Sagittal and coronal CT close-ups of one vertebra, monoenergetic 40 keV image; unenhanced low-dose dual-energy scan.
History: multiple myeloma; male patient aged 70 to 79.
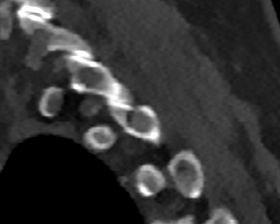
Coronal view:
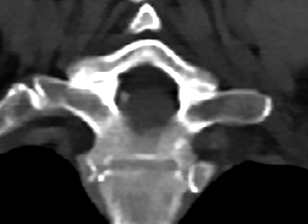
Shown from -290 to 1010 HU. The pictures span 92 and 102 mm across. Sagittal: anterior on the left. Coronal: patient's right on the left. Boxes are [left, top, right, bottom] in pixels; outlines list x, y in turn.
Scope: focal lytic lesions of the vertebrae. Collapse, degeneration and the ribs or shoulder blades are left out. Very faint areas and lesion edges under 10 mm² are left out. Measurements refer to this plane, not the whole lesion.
Region: cervical and thoracic spine.
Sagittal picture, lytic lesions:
- Osteolytic lesion, 7 x 5 mm, at [80, 69, 98, 85].
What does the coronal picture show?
- Osteolytic lesion, 9 x 5 mm, at [196, 100, 223, 117].
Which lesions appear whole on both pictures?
Sagittal [80, 69, 98, 85] matches coronal [196, 100, 223, 117].